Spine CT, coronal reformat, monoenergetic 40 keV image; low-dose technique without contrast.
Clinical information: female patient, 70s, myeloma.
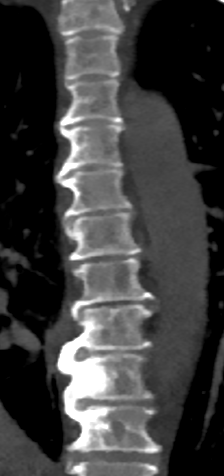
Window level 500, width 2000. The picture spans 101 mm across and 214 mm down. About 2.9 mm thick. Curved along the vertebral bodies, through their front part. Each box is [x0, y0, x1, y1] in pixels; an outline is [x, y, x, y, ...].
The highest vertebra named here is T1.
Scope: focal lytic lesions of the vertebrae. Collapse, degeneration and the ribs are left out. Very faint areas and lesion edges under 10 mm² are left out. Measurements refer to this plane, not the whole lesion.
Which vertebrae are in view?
The image shows T1 to T11.
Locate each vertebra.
T1: [58, 0, 122, 34]; T2: [65, 36, 120, 78]; T3: [60, 79, 120, 125]; T4: [58, 126, 121, 175]; T5: [60, 170, 129, 216]; T6: [65, 213, 140, 258]; T7: [71, 259, 152, 313]; T8: [58, 305, 150, 361]; T9: [58, 354, 150, 407]; T10: [65, 407, 159, 451]; T11: [67, 462, 157, 475]
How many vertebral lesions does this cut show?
Five lytic lesions.
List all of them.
Lytic lesion, 10 by 5 mm, at [91, 100, 111, 111].
Lytic lesion, 6 by 4 mm, seen as 2 separate areas, of which the first was measured, [100, 134, 112, 142] and [104, 147, 114, 154].
Lytic lesion, 7 by 4 mm, at [80, 189, 89, 203].
Lytic lesion, 12 by 7 mm, at [114, 266, 129, 291].
Lytic lesion, 10 by 6 mm, at [112, 420, 124, 440].